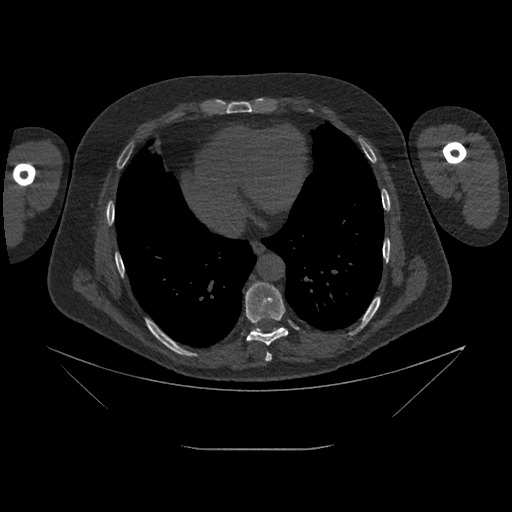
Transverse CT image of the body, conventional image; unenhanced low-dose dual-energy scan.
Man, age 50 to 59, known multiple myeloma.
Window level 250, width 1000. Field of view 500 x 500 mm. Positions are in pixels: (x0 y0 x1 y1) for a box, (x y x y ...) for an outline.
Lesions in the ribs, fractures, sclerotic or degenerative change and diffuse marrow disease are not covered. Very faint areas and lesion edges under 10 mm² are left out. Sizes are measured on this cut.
The slice lies in the thoracic spine.
Recorded lesions:
No lytic lesion was outlined on this cut.